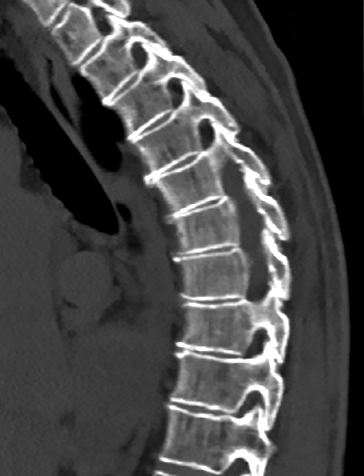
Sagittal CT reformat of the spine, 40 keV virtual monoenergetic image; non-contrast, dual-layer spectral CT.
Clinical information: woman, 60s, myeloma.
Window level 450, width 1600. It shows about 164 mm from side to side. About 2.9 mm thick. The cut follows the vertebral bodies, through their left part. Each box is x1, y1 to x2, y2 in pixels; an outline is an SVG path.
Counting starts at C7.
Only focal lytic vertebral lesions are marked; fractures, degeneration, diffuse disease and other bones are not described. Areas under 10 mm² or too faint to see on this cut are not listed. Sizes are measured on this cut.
Vertebrae in view: C7 to T10.
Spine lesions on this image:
1.4 x 0.6 cm osteolytic lesion, at x1=59 y1=26 x2=80 y2=55. Osteolytic lesion, 0.7 x 0.5 cm, in 2 parts (size of the first), x1=106 y1=71 x2=117 y2=85 and x1=96 y1=59 x2=106 y2=67. 0.7 x 0.3 cm osteolytic lesion, at x1=193 y1=378 x2=202 y2=391. Osteolytic lesion, 0.9 x 0.7 cm, at x1=213 y1=364 x2=228 y2=380. Osteolytic lesion, 1.7 x 1.2 cm, in 2 parts (size of the first), outline M220 422L229 426V429L225 431L227 434L226 439L231 443H239L243 446L235 447L231 445L225 449H221L218 445L207 447V438L211 432L214 434L220 432Z and x1=196 y1=432 x2=204 y2=448.
Total: five osteolytic lesions. The largest measures 1.7 x 1.2 cm.